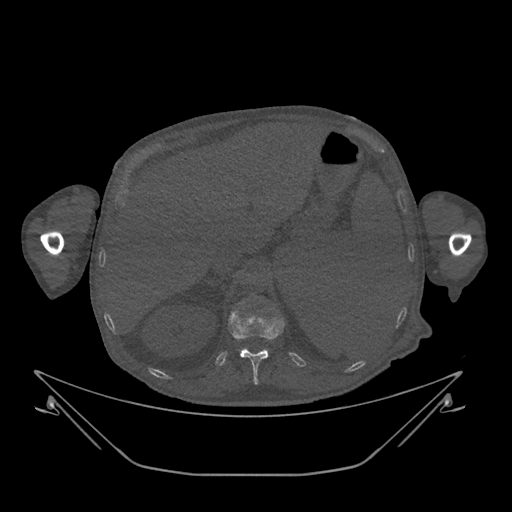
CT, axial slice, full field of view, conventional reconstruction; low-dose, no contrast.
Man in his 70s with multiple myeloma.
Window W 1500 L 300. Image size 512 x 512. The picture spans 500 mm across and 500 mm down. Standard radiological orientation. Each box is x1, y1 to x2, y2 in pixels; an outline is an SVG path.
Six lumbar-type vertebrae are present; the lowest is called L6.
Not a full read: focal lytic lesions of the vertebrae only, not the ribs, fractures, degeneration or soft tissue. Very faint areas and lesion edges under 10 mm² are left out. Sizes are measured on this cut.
Thoracic spine.
The vertebra's cross-section is at x1=228 y1=312 x2=284 y2=384.
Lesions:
No lytic lesion is recorded on this cut.